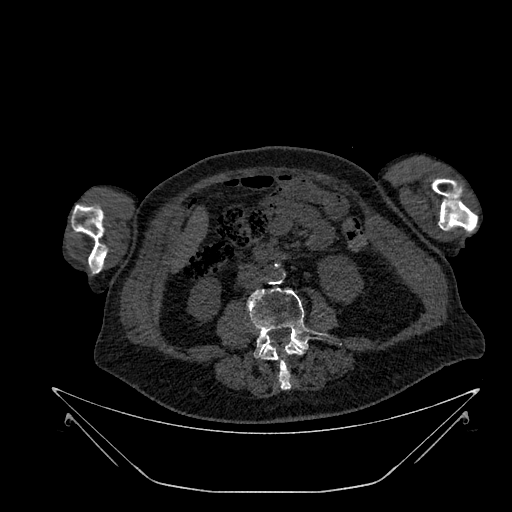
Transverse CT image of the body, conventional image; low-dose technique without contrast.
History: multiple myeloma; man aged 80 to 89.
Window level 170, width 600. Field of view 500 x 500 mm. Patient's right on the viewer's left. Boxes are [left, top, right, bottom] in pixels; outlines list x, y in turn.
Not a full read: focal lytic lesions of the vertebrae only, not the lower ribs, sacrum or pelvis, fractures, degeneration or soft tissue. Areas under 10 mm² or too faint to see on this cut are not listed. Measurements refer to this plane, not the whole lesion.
Region: lumbar spine.
The vertebra's cross-section is at [247, 288, 338, 357].
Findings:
Focal lytic lesion, 20 x 8 mm, at [291, 297, 299, 316]; mean about -10 HU.